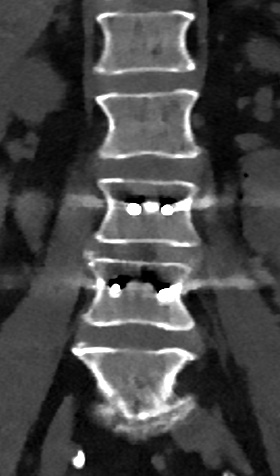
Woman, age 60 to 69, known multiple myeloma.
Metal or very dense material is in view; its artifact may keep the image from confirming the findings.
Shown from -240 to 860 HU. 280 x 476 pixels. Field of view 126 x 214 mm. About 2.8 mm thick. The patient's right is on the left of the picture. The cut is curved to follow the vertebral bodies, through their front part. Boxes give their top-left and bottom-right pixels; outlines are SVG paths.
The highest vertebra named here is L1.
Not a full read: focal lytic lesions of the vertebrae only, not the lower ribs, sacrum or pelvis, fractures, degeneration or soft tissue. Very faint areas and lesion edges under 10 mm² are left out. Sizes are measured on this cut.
Coronal reconstruction of a spine CT, 40 keV virtual monoenergetic image; low-dose technique without contrast.
The image shows L1 to L5.
Lesions:
| Finding | Size | Location |
|---|---|---|
| focal osteolytic lesion | 7 x 4 mm | in 2 parts (size of the first), x1=162 y1=109 x2=176 y2=120 and x1=166 y1=101 x2=179 y2=108 |
| focal osteolytic lesion | 9 x 6 mm | x1=131 y1=397 x2=149 y2=413 |